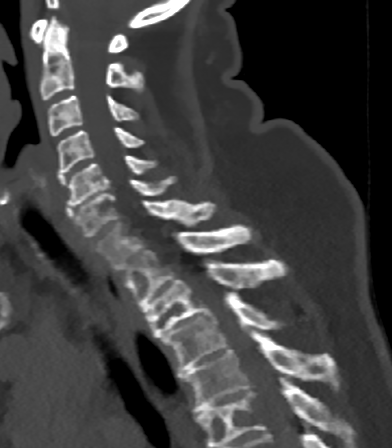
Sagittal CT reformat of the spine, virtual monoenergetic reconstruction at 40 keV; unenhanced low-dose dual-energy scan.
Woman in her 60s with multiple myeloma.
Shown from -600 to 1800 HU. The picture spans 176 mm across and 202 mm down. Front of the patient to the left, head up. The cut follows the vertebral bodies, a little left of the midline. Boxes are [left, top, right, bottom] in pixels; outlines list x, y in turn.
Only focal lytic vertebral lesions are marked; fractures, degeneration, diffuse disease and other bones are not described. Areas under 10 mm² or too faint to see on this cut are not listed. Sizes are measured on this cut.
The image shows C1 to T6.
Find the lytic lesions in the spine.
7 x 4 mm focal lytic lesion, at [98, 199, 111, 213]. Focal lytic lesion, 12 x 6 mm, at [133, 271, 147, 296]. Focal lytic lesion, 14 x 5 mm, at [157, 305, 183, 327]. 12 x 6 mm focal lytic lesion, at [182, 336, 196, 360]. Focal lytic lesion, 16 x 10 mm, seen as 2 separate areas, of which the first was measured, [233, 399, 262, 425] and [213, 417, 225, 440]. Partly visible focal lytic lesion, at [254, 443, 277, 447].
Total: six focal lytic lesions.